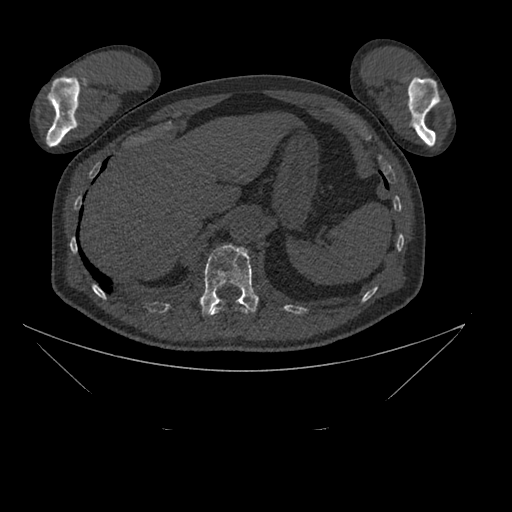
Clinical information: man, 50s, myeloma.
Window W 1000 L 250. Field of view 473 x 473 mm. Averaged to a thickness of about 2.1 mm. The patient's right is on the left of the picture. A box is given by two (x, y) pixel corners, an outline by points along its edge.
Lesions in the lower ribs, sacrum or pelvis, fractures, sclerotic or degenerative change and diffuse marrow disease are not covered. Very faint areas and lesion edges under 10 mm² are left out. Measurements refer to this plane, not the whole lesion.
Axial CT slice of the trunk, conventional image; low-dose, no contrast.
The slice lies in the thoracic and lumbar spine.
The vertebra's cross-section is at (200, 245)-(258, 314).
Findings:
- 23 by 15 mm lytic lesion, in 3 parts (size of the first), (209, 256)-(233, 271), (236, 255)-(246, 270) and (225, 251)-(235, 259).
- 8 by 5 mm lytic lesion, at (243, 297)-(250, 302).